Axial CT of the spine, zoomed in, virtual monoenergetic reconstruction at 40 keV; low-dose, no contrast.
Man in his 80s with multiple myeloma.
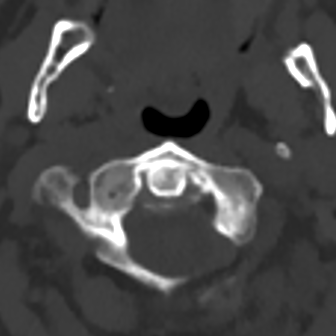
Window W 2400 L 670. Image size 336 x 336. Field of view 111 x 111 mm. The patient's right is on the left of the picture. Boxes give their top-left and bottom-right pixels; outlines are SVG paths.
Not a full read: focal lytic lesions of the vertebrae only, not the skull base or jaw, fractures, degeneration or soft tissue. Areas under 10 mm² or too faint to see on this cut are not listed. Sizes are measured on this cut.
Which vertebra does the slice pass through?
Levels in the slice: C1 and C2.
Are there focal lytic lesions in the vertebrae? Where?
No lytic lesion was outlined on this cut.